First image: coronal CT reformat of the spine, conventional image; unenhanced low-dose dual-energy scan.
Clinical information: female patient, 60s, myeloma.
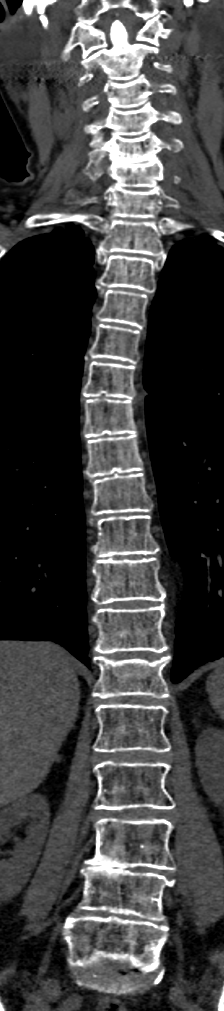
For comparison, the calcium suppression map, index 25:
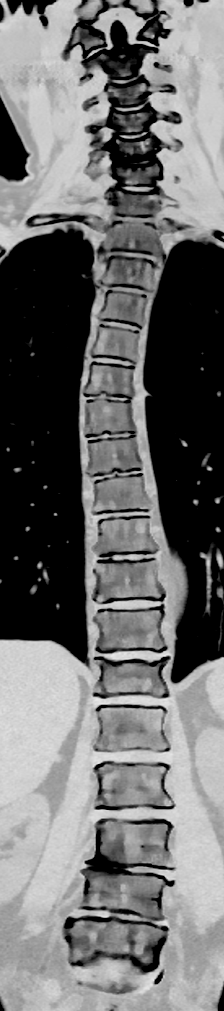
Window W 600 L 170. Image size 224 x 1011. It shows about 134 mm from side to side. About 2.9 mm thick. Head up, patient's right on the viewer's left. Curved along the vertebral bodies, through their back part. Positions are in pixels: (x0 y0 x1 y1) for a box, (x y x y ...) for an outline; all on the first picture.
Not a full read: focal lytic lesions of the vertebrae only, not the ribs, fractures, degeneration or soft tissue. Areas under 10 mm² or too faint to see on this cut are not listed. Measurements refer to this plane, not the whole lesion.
The image shows C1 to L5.
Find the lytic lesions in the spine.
[{"label": "osteolytic lesion", "size": "5 x 3 mm", "location": "(139 83 144 90)"},
{"label": "osteolytic lesion", "size": "8 x 6 mm", "location": "(103 270 113 281)"},
{"label": "osteolytic lesion", "size": "15 x 6 mm", "location": "(94 330 106 352)", "density": "about 0 HU inside"},
{"label": "osteolytic lesion", "size": "10 x 5 mm", "location": "seen as 2 separate areas, of which the first was measured, (91 374 100 389) and (93 366 101 372)"},
{"label": "osteolytic lesion", "size": "12 x 5 mm", "location": "(103 407 111 426)"},
{"label": "osteolytic lesion", "size": "6 x 4 mm", "location": "(109 501 116 508)"},
{"label": "osteolytic lesion", "size": "13 x 6 mm", "location": "(101 522 115 541)", "density": "about 40 HU inside"},
{"label": "osteolytic lesion", "size": "9 x 6 mm", "location": "(135 520 145 532)", "density": "about 20 HU inside"},
{"label": "osteolytic lesion", "size": "20 x 8 mm", "location": "(143 566 159 597)", "density": "about 50 HU inside"},
{"label": "osteolytic lesion", "size": "11 x 7 mm", "location": "(103 716 114 732)", "density": "about 0 HU inside"},
{"label": "osteolytic lesion", "size": "9 x 4 mm", "location": "(154 719 160 733)"},
{"label": "osteolytic lesion", "size": "16 x 10 mm", "location": "(101 770 120 790)", "density": "about 0 HU inside"},
{"label": "osteolytic lesion", "size": "5 x 4 mm", "location": "(104 794 111 800)"},
{"label": "osteolytic lesion", "size": "8 x 4 mm", "location": "(132 796 144 802)"},
{"label": "osteolytic lesion", "size": "6 x 5 mm", "location": "(108 830 115 839)"},
{"label": "osteolytic lesion", "size": "24 x 11 mm", "location": "(124 824 141 862)", "density": "about 10 HU inside"},
{"label": "osteolytic lesion", "size": "8 x 6 mm", "location": "(151 852 162 862)"},
{"label": "osteolytic lesion", "size": "13 x 10 mm", "location": "seen as 4 separate areas, of which the first was measured, (113 882 134 902), (91 878 103 887), (90 900 99 905) and (135 879 142 884)", "density": "about 20 HU inside"},
{"label": "osteolytic lesion", "size": "9 x 4 mm", "location": "(90 933 96 946)"},
{"label": "osteolytic lesion", "size": "18 x 8 mm", "location": "(135 926 147 954)", "density": "about 40 HU inside"}]